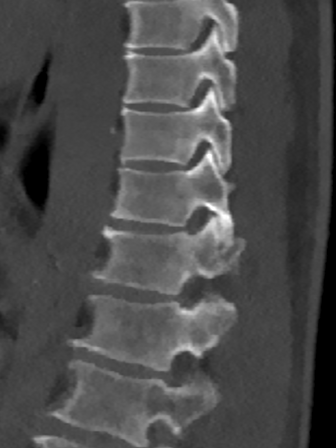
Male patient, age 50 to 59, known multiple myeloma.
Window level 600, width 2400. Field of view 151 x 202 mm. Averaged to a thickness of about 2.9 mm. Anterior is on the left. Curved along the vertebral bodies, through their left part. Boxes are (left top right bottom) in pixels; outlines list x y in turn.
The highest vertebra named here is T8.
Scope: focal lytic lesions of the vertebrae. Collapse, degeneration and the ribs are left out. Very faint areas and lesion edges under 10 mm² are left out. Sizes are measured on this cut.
Spine CT, sagittal reformat, monoenergetic 40 keV image; low-dose, no contrast.
Levels shown: T8 to L3.
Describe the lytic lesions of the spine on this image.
| Label | Size on this cut | Position |
|---|---|---|
| focal osteolytic lesion | 0.7 x 0.4 cm | (206 184 220 193) |